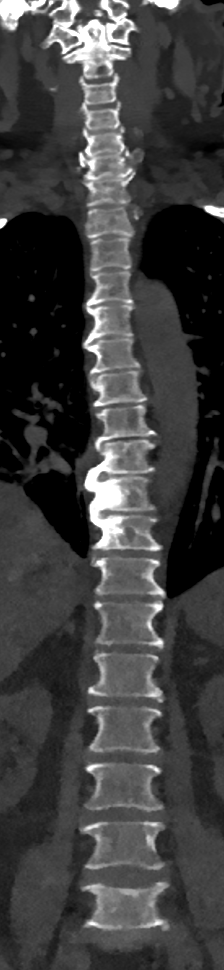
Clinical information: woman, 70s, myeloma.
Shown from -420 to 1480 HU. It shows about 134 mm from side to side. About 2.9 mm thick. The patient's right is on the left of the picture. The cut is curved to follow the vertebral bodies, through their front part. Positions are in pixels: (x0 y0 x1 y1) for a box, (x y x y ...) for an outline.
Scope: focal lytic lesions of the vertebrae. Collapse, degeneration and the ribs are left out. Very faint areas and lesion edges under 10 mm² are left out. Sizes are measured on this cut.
Coronal CT reformat of the spine, 40 keV virtual monoenergetic image; low-dose, no contrast.
Levels shown: C1 to L5.
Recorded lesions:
[{"label": "lytic lesion", "size": "0.6 x 0.5 cm", "location": "(97 65 105 74)"},
{"label": "lytic lesion", "size": "0.8 x 0.4 cm", "location": "(98 142 110 148)"},
{"label": "lytic lesion", "size": "0.5 x 0.3 cm", "location": "(100 166 107 170)"},
{"label": "lytic lesion", "size": "1.0 x 0.5 cm", "location": "(110 286 124 295)"},
{"label": "lytic lesion", "size": "0.5 x 0.4 cm", "location": "(116 312 124 318)"},
{"label": "lytic lesion", "size": "1.2 x 0.6 cm", "location": "(127 411 137 429)"},
{"label": "lytic lesion", "size": "1.0 x 0.6 cm", "location": "(126 526 135 541)"}]